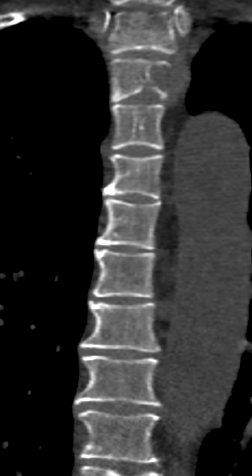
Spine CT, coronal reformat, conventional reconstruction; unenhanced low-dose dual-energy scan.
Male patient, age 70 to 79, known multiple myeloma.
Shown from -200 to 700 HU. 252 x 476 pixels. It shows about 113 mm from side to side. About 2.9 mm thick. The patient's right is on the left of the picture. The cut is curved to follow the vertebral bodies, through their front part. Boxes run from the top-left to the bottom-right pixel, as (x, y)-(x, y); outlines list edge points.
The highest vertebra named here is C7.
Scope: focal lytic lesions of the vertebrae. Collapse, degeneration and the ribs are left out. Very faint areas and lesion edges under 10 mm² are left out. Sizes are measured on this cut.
Vertebrae in view: C7 to T10.
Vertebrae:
C7: (111, 0)-(173, 5)
T1: (108, 12)-(175, 53)
T2: (111, 58)-(169, 101)
T3: (111, 104)-(164, 148)
T4: (104, 154)-(162, 197)
T5: (98, 199)-(160, 248)
T6: (93, 249)-(153, 297)
T7: (81, 302)-(159, 352)
T8: (76, 356)-(158, 405)
T9: (78, 410)-(157, 462)
T10: (80, 466)-(160, 475)
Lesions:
Lytic lesion, 6 x 3 mm, at (148, 14)-(160, 21). 11 x 7 mm lytic lesion, at (150, 66)-(166, 87). Lytic lesion, 4 x 3 mm, at (121, 161)-(127, 169). Lytic lesion, 4 x 4 mm, at (102, 329)-(110, 337).
Total: four lytic lesions. The largest measures 11 x 7 mm.